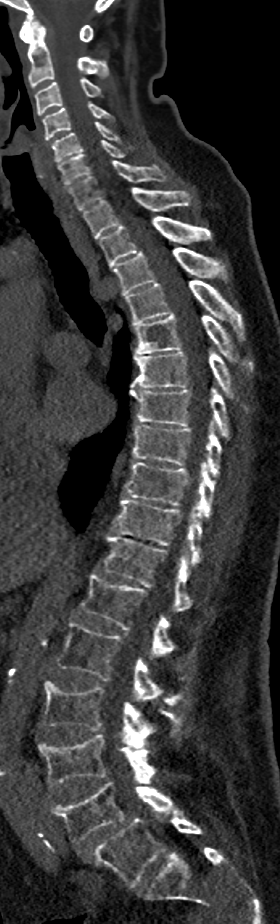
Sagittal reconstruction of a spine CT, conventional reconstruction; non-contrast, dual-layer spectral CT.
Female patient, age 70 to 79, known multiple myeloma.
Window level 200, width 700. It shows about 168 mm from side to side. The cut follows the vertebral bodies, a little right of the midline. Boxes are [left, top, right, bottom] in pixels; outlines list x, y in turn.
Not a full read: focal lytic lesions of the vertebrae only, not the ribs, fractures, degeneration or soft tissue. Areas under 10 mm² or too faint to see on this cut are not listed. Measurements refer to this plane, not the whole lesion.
The image shows C1 to L5.
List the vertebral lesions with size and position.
| Finding | Size | Location |
|---|---|---|
| focal osteolytic lesion | 0.8 x 0.7 cm | [33, 55, 44, 66] |
| focal osteolytic lesion | 0.4 x 0.3 cm | [63, 164, 69, 168] |
| focal osteolytic lesion | 1.6 x 1.2 cm | [146, 324, 169, 347] |
| focal osteolytic lesion | 1.5 x 0.5 cm | [143, 473, 166, 480] |
| focal osteolytic lesion | 0.5 x 0.3 cm | [135, 507, 142, 512] |
| focal osteolytic lesion | 1.6 x 1.0 cm | [93, 581, 112, 601] |
| focal osteolytic lesion | 0.7 x 0.3 cm | [72, 636, 79, 644] |
| focal osteolytic lesion | 0.6 x 0.4 cm | [98, 795, 105, 804] |